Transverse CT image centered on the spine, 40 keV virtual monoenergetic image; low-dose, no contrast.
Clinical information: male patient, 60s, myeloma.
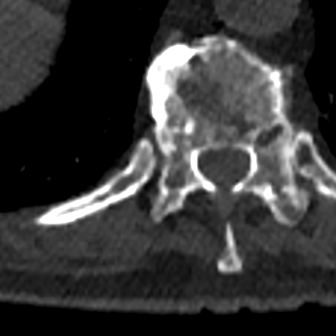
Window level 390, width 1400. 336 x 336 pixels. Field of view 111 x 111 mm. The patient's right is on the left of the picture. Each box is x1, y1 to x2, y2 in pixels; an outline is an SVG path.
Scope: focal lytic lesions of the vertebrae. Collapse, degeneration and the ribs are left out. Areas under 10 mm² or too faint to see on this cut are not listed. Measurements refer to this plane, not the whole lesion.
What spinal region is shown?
Region: thoracic spine.
Levels in the slice: T10 and T11.
Vertebra: x1=147 y1=38 x2=309 y2=223.
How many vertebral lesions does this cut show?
Two focal lytic lesions.
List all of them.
- Focal lytic lesion, 7 mm, at x1=165 y1=171 x2=184 y2=187.
- Focal lytic lesion, 10 mm, at x1=257 y1=127 x2=281 y2=146.